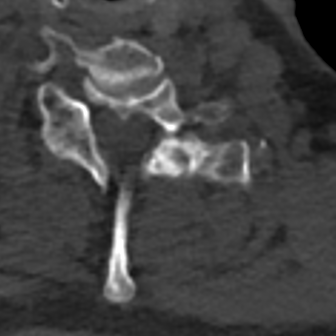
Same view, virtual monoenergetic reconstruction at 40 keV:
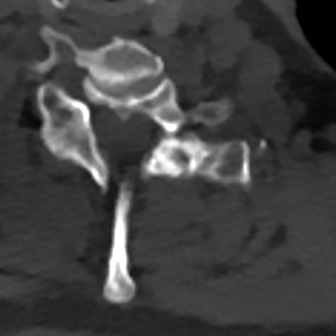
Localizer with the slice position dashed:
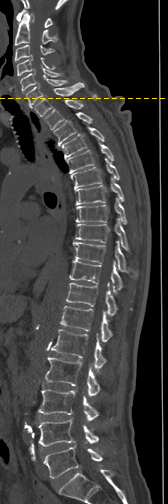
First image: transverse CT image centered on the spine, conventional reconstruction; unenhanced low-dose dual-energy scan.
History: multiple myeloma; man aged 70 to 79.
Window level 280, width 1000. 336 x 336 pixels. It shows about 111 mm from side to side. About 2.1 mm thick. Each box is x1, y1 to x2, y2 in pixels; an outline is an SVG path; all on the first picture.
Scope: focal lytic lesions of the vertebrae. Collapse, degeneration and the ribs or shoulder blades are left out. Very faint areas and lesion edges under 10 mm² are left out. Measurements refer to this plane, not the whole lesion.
The slice cuts parts of C6, C7 and T1.
Findings:
No lytic lesion is recorded on this cut.